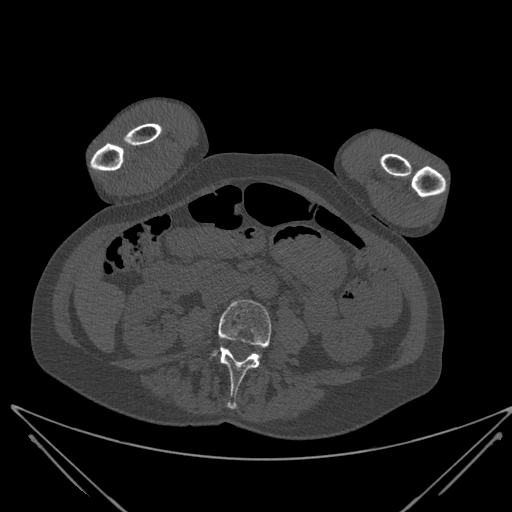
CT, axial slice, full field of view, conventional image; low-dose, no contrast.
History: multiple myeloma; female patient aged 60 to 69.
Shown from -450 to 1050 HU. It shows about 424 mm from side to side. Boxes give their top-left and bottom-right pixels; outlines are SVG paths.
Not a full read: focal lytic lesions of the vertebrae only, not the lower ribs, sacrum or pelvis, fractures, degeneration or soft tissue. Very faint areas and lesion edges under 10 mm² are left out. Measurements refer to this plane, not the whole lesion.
Region: lumbar spine.
This is L3.
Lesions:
| Finding | Size | Location |
|---|---|---|
| lytic lesion | 0.5 x 0.4 cm | x1=230 y1=397 x2=234 y2=402 |
| lytic lesion | 0.5 x 0.4 cm | x1=231 y1=320 x2=236 y2=325 |
| lytic lesion | 1.5 x 0.8 cm | x1=236 y1=330 x2=253 y2=341 |